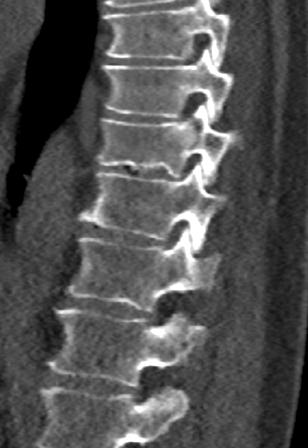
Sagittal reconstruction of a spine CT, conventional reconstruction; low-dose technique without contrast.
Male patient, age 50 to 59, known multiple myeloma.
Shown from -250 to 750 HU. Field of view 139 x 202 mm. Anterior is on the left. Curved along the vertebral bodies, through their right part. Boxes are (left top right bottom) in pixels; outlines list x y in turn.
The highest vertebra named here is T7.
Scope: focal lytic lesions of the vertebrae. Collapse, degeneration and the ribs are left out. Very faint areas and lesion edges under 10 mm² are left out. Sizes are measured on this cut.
Levels shown: T7 to L2.
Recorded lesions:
Focal osteolytic lesion, 5 x 4 mm, at (214 78 222 87). Focal osteolytic lesion, 7 x 5 mm, at (206 137 219 147). Focal osteolytic lesion, 4 x 3 mm, at (169 270 176 278).
In all, three focal osteolytic lesions on this image. The largest measures 7 x 5 mm.